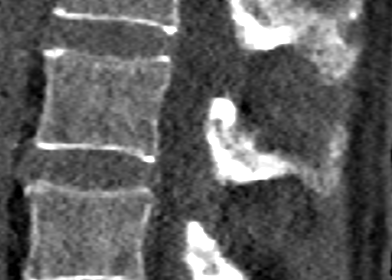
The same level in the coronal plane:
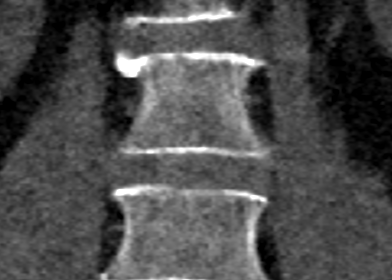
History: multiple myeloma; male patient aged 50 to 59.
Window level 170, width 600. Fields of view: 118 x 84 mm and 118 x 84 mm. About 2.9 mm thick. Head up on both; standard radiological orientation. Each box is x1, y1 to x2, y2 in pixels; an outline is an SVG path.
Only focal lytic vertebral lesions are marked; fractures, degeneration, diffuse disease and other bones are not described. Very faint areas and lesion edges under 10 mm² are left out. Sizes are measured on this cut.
Two enlarged CT reformats of a vertebra, sagittal then coronal, conventional reconstruction; low-dose technique without contrast.
Lumbar spine.
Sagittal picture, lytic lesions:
| Finding | Size | Location |
|---|---|---|
| lytic lesion | 4 x 3 mm | x1=345 y1=28 x2=355 y2=42 |
| lytic lesion | 6 x 4 mm | x1=115 y1=252 x2=130 y2=271 |
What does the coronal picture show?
| Finding | Size | Location |
|---|---|---|
| lytic lesion | 5 x 3 mm | x1=202 y1=133 x2=217 y2=144 |